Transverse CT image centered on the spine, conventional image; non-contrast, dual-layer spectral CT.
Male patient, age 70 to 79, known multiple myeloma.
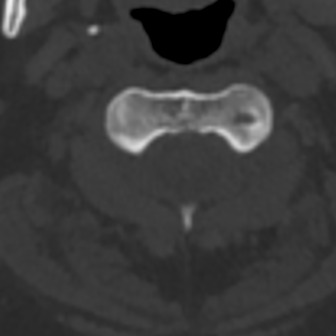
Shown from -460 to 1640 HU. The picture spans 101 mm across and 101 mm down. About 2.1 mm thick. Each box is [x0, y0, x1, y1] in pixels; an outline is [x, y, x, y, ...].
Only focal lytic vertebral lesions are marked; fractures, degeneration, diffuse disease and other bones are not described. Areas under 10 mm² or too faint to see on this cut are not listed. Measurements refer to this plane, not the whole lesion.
The slice passes through C2.
Vertebra: [104, 84, 272, 226].
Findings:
No lytic lesion is recorded on this cut.